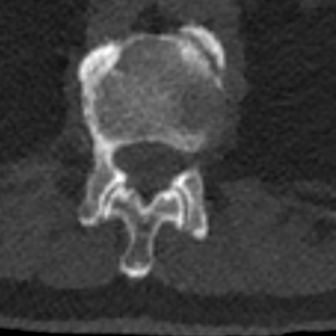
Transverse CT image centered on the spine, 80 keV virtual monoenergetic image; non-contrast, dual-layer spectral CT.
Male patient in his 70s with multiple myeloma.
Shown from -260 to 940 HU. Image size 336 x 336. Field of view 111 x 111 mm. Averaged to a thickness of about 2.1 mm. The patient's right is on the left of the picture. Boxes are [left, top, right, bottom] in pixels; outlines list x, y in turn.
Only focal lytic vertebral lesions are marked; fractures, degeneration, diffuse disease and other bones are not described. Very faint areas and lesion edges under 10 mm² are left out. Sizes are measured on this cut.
Thoracic and lumbar spine.
The vertebra's cross-section is at [78, 28, 207, 237].
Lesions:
No lytic lesion is recorded on this cut.